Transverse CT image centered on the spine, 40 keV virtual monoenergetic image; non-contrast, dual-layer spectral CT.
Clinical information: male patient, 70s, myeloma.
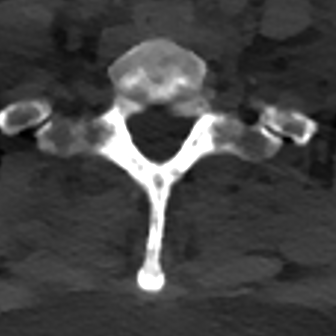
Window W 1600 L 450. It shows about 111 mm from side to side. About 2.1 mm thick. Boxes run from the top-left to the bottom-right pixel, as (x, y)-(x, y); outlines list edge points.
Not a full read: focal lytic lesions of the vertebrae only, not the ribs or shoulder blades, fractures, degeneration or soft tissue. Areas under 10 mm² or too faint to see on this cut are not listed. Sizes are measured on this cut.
The slice lies in the cervical and thoracic spine.
Levels in the slice: C7 and T1.
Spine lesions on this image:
No lytic lesion was outlined on this cut.